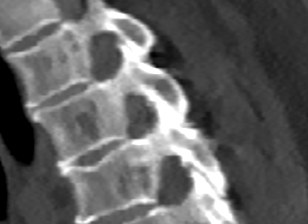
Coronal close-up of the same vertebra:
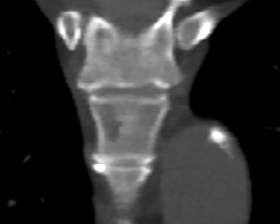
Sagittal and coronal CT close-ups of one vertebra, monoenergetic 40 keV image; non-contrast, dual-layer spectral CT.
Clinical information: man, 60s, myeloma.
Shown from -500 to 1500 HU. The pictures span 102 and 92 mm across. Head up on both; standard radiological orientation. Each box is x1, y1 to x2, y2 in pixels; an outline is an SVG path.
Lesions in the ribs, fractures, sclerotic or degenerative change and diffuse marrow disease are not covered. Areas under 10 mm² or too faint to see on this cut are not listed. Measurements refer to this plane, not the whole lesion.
Thoracic spine.
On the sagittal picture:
Focal osteolytic lesion, 12 x 7 mm, at x1=76 y1=102 x2=98 y2=138. Focal osteolytic lesion, 8 x 4 mm, in 2 parts (size of the first), x1=120 y1=172 x2=131 y2=197 and x1=138 y1=167 x2=148 y2=188.
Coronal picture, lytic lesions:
8 x 6 mm focal osteolytic lesion, at x1=104 y1=118 x2=121 y2=141.
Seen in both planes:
The lesion at x1=76 y1=102 x2=98 y2=138 (sagittal) is the one at x1=104 y1=118 x2=121 y2=141 (coronal): 7 mm front to back, 6 mm side to side, 12 mm tall.